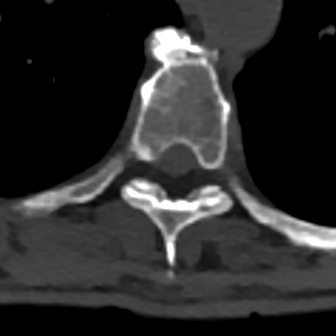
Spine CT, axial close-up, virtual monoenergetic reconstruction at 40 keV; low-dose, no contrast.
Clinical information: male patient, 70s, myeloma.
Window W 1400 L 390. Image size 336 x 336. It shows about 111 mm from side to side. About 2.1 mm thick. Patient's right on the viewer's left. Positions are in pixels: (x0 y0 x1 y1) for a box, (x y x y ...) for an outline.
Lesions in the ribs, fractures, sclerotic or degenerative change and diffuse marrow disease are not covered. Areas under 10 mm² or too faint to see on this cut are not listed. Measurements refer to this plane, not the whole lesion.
Thoracic spine.
Vertebra: (122 32 232 261).
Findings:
No lytic lesion was outlined on this cut.